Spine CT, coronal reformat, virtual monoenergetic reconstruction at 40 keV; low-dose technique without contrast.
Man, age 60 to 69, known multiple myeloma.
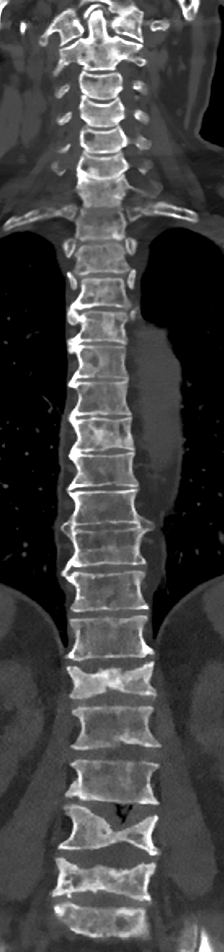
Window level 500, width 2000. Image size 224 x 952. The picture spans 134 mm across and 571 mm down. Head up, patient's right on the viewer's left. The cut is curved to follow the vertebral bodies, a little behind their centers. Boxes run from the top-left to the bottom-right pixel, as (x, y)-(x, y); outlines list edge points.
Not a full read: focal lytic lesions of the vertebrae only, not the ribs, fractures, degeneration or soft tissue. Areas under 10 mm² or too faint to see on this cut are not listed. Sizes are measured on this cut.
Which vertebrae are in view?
The image shows C1 to L5.
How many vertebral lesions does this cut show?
Twelve focal lytic lesions.
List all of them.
Focal lytic lesion, 9 x 3 mm, at (83, 76)-(97, 81).
Focal lytic lesion, 7 x 5 mm, at (85, 133)-(94, 141).
Focal lytic lesion, 6 x 4 mm, at (110, 213)-(118, 219).
Focal lytic lesion, 8 x 4 mm, at (116, 292)-(123, 303).
Focal lytic lesion, 5 x 4 mm, at (115, 320)-(121, 326).
Focal lytic lesion, 7 x 4 mm, at (119, 424)-(125, 434).
Focal lytic lesion, 7 x 5 mm, seen as 2 separate areas, of which the first was measured, (95, 472)-(102, 481) and (106, 472)-(113, 480).
Focal lytic lesion, 21 x 12 mm, seen as 2 separate areas, of which the first was measured, outline (120, 495) (125, 501) (128, 510) (123, 513) (124, 509) (121, 505) (119, 505) (118, 516) (116, 514) (114, 519) (111, 516) (110, 519) (108, 516) (101, 520) (98, 520) (96, 516) (97, 509) (99, 512) (103, 511) (106, 508) (108, 509) (110, 504) (110, 498) (111, 499) (113, 497) (113, 502) (116, 505) (121, 498) and (98, 493)-(103, 502).
Focal lytic lesion, 16 x 8 mm, seen as 2 separate areas, of which the first was measured, (109, 532)-(134, 545) and (93, 535)-(104, 547).
Focal lytic lesion, 26 x 15 mm, seen as 2 separate areas, of which the first was measured, outline (87, 763) (89, 763) (91, 768) (94, 768) (95, 770) (100, 769) (102, 763) (110, 764) (115, 767) (115, 796) (115, 791) (112, 789) (110, 791) (110, 794) (108, 789) (108, 785) (109, 788) (111, 788) (111, 775) (102, 775) (100, 772) (99, 774) (93, 775) (90, 772) (89, 776) (85, 772) (85, 767) and outline (136, 761) (138, 762) (139, 767) (142, 764) (146, 764) (148, 767) (146, 773) (146, 783) (139, 792) (137, 791) (137, 785) (134, 785) (131, 779) (131, 772).
Focal lytic lesion, 15 x 9 mm, at (69, 825)-(86, 845).
Focal lytic lesion, 7 x 6 mm, at (72, 875)-(81, 885).